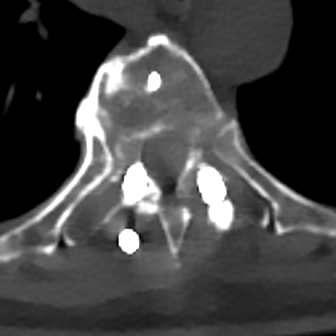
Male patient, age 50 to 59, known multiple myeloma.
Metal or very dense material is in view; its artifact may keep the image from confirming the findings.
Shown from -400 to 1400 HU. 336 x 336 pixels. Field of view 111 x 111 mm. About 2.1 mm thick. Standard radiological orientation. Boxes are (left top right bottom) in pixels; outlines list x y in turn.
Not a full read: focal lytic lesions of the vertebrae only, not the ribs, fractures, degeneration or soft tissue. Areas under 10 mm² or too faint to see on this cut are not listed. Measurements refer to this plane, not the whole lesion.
Axial CT slice, enlarged on the vertebra, monoenergetic 40 keV image; unenhanced low-dose dual-energy scan.
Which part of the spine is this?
Thoracic spine.
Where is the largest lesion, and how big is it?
No focal lytic lesion is marked on this image.